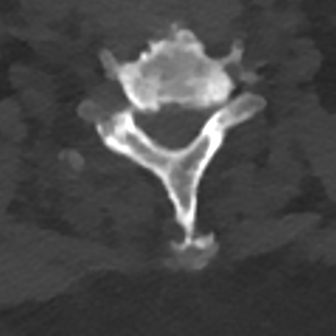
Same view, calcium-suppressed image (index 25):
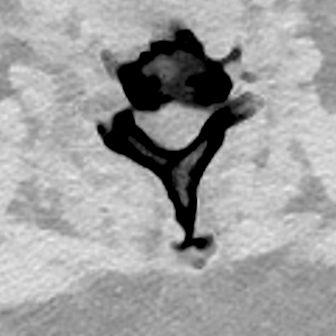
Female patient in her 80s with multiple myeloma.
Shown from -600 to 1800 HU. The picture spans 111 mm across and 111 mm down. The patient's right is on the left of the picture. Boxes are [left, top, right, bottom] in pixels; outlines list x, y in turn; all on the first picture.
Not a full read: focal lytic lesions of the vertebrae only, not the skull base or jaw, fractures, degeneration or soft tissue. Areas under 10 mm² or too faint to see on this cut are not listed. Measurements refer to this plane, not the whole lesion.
Top picture: axial CT of the spine, zoomed in, virtual monoenergetic reconstruction at 40 keV; low-dose, no contrast.
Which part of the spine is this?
The slice lies in the cervical spine.
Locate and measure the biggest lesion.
No lytic lesion is recorded on this cut.